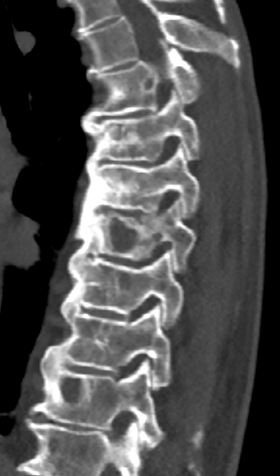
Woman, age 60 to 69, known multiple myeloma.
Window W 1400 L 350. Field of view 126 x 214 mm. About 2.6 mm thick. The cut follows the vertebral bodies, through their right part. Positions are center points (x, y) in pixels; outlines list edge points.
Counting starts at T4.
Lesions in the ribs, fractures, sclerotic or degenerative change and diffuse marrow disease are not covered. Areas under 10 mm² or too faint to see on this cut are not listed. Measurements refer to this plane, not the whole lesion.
Spine CT, sagittal reformat, conventional image; low-dose technique without contrast.
The image shows T4 to L1.
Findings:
[{"label": "lytic lesion", "size": "15 mm", "location": "center (124, 235)"},
{"label": "lytic lesion", "size": "9 mm", "location": "center (90, 328)"},
{"label": "lytic lesion", "size": "12 mm", "location": "center (71, 391)"}]